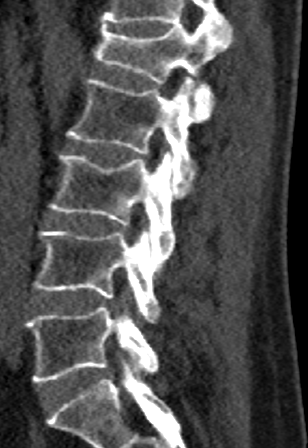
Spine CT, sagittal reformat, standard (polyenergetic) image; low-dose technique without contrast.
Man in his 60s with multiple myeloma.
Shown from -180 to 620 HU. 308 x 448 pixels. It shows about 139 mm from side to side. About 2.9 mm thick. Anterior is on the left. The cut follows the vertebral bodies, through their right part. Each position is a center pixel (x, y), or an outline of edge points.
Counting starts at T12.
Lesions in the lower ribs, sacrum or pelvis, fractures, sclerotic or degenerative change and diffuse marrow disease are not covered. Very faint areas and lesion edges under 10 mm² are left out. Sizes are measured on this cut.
Levels shown: T12 to L5.
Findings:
18 x 10 mm focal osteolytic lesion, at center (134, 113); attenuation near 0 HU. 11 x 9 mm focal osteolytic lesion, at center (109, 187); attenuation near -10 HU. Focal osteolytic lesion, 8 x 4 mm, at center (81, 258).
Total: three focal osteolytic lesions. The largest measures 18 x 10 mm.